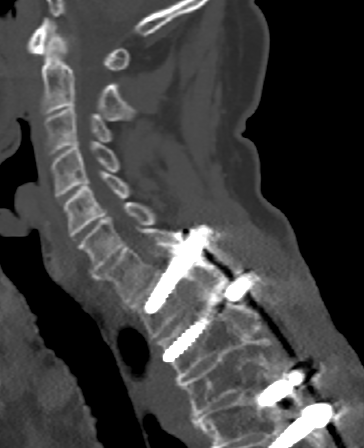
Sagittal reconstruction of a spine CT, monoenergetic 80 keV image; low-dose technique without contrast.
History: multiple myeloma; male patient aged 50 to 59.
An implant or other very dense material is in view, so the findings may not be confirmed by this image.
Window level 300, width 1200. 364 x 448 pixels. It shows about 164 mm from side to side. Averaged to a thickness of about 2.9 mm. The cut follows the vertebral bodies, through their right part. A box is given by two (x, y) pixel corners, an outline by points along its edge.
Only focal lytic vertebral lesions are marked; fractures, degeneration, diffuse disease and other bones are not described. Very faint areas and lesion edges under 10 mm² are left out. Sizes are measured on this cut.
The image shows C1 to T5.
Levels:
C1: (29, 18)-(128, 69)
C2: (42, 36)-(132, 120)
C3: (44, 107)-(111, 152)
C4: (51, 143)-(119, 196)
C5: (64, 171)-(130, 236)
C6: (79, 201)-(154, 276)
C7: (95, 228)-(182, 303)
T1: (132, 255)-(229, 336)
T2: (159, 305)-(259, 380)
T3: (179, 336)-(273, 415)
T4: (194, 381)-(303, 447)
T5: (241, 418)-(323, 447)
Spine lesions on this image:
6 x 3 mm osteolytic lesion, at (49, 74)-(56, 86). 5 x 4 mm osteolytic lesion, at (114, 269)-(124, 279). Osteolytic lesion, 8 x 5 mm, at (151, 314)-(162, 330).
Summary: three osteolytic lesions. Largest: 8 x 5 mm.